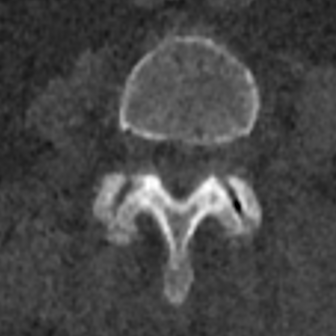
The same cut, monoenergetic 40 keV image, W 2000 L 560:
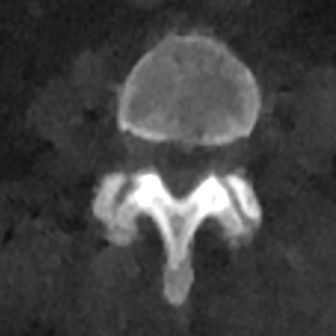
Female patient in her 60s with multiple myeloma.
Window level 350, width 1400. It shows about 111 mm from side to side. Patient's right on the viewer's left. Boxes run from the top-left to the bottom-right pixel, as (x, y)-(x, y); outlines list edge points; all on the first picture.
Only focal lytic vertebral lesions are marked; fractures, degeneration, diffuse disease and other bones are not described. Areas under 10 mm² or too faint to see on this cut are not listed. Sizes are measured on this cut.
Top picture: axial CT of the spine, zoomed in, standard (polyenergetic) image; unenhanced low-dose dual-energy scan.
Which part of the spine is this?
Lumbar spine.
Levels in the slice: L4 and L5.
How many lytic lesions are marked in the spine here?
No focal lytic lesion is marked on this image.